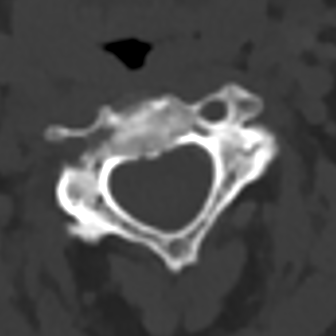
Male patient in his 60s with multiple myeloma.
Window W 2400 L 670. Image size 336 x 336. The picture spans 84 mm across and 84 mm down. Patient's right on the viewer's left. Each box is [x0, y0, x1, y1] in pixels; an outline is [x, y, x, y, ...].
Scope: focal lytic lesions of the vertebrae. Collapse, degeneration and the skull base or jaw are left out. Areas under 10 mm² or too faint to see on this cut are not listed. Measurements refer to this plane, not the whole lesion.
Spine CT, axial close-up, 40 keV virtual monoenergetic image; unenhanced low-dose dual-energy scan.
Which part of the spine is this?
Region: cervical spine.
The vertebra's cross-section is at [44, 86, 278, 272].
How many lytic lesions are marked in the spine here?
One osteolytic lesion.
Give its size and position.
- Osteolytic lesion, 8 by 4 mm, at [87, 129, 113, 147].